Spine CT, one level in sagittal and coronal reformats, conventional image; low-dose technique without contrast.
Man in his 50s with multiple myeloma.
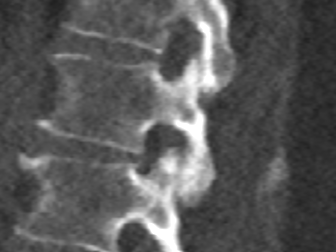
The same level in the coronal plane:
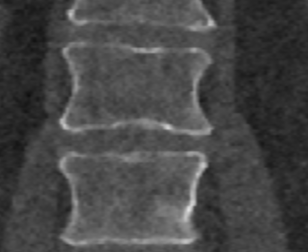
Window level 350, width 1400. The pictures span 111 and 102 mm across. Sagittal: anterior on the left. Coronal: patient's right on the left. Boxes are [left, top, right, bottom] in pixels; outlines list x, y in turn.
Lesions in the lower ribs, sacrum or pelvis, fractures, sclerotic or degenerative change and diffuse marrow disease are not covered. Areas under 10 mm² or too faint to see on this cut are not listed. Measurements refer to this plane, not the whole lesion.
The pictures show the thoracic and lumbar spine.
Centered on L1. Neighbors in view: T12 and L2.
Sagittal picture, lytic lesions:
- Focal osteolytic lesion, 6 x 5 mm, at [81, 194, 99, 210].
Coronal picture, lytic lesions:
No focal lytic lesion is marked on this image.